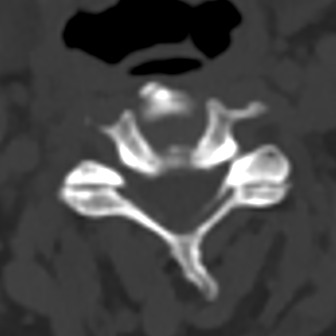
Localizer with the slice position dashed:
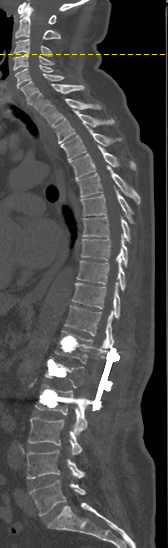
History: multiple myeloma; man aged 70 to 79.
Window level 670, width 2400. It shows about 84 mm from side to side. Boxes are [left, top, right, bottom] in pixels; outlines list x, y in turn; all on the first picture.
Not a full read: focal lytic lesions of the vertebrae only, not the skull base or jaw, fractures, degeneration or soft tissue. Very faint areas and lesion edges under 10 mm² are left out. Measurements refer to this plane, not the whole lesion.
First image: transverse CT image centered on the spine, monoenergetic 40 keV image; low-dose, no contrast.
Levels in the slice: C3 and C4.
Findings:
No lytic lesion is recorded on this cut.